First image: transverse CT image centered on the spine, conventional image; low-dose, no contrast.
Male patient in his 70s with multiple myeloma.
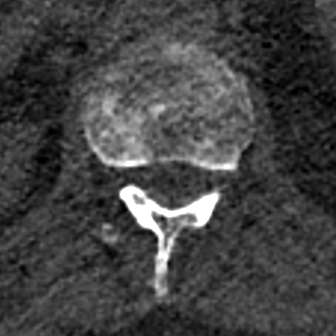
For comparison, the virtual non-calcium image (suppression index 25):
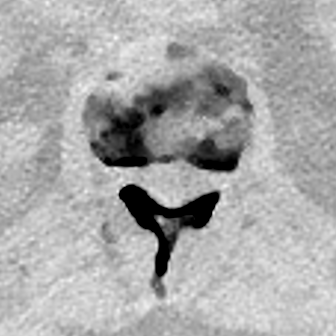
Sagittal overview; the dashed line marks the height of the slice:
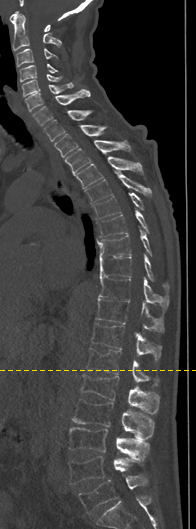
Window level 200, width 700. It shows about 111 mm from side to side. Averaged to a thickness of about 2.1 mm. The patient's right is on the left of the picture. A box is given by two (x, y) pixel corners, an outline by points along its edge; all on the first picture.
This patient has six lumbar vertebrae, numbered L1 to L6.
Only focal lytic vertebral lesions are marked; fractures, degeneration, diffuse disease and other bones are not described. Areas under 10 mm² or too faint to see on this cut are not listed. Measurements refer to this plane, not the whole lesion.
Level: L1.
Recorded lesions:
Focal lytic lesion, 0.7 x 0.4 cm, in 2 parts (size of the first), (221, 106)-(240, 118) and (206, 119)-(221, 129).
Summary: one focal lytic lesion.